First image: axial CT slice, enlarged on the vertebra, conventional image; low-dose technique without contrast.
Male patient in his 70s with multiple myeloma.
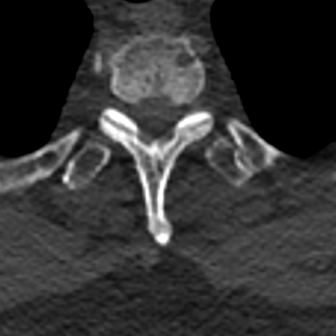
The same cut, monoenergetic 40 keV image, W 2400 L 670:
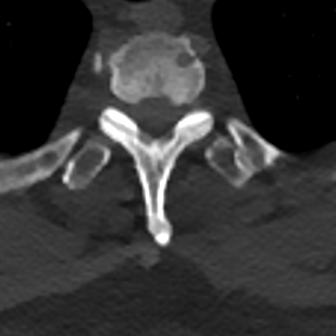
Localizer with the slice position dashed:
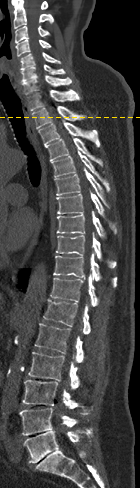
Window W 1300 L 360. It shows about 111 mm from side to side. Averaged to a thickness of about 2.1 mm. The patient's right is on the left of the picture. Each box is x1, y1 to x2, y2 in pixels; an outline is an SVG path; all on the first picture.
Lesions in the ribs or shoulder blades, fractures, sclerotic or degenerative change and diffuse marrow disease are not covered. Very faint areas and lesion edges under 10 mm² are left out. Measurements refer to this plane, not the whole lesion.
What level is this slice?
The slice cuts parts of T2 and T3.
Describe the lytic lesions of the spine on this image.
6 x 5 mm lytic lesion, at x1=176 y1=53 x2=194 y2=67.